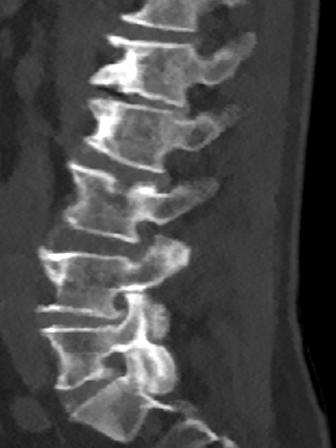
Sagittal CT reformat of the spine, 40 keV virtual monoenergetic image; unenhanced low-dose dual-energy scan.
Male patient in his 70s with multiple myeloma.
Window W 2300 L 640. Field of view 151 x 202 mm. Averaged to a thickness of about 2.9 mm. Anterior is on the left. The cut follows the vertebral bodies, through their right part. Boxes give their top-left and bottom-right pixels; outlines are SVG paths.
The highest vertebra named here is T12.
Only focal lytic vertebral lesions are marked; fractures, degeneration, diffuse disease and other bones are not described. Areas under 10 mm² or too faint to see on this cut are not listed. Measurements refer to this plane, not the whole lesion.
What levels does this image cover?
The image shows T12 to L5.
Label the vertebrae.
T12: x1=121 y1=0 x2=245 y2=31; L1: x1=90 y1=32 x2=256 y2=106; L2: x1=85 y1=98 x2=236 y2=170; L3: x1=66 y1=162 x2=215 y2=242; L4: x1=36 y1=237 x2=189 y2=337; L5: x1=40 y1=295 x2=176 y2=393
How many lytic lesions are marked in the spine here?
Two focal osteolytic lesions.
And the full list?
16 x 7 mm focal osteolytic lesion, at x1=99 y1=190 x2=126 y2=215.
12 x 5 mm focal osteolytic lesion, at x1=161 y1=199 x2=184 y2=212.